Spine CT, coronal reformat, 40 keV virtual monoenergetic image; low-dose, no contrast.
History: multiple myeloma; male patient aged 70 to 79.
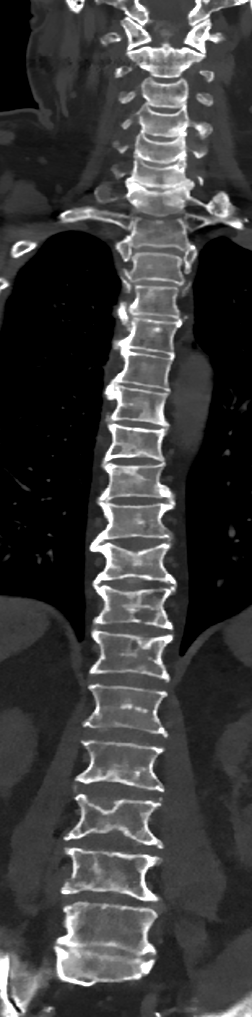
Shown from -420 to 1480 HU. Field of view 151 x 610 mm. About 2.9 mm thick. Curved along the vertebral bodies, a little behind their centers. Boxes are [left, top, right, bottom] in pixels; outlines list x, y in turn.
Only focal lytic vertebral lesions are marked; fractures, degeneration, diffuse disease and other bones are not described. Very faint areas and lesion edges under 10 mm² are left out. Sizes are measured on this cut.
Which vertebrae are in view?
Vertebrae in view: C1 to L5.
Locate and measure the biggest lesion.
Focal osteolytic lesion, 1.9 x 1.0 cm, seen as 2 separate areas, of which the first was measured, [119, 860, 139, 887] and [75, 860, 94, 881].
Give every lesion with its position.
- Focal osteolytic lesion, 0.4 x 0.3 cm, at [142, 111, 148, 115].
- Focal osteolytic lesion, 0.6 x 0.5 cm, at [173, 223, 181, 230].
- Focal osteolytic lesion, 1.1 x 0.5 cm, at [161, 329, 168, 347].
- Focal osteolytic lesion, 0.7 x 0.3 cm, at [150, 398, 155, 408].
- Focal osteolytic lesion, 1.3 x 0.6 cm, at [134, 610, 155, 620].
- Focal osteolytic lesion, 0.6 x 0.3 cm, at [153, 592, 162, 596].
- Focal osteolytic lesion, 1.1 x 0.8 cm, seen as 2 separate areas, of which the first was measured, [86, 810, 99, 826] and [81, 824, 85, 832].
- Focal osteolytic lesion, 1.9 x 1.0 cm, seen as 2 separate areas, of which the first was measured, [119, 860, 139, 887] and [75, 860, 94, 881].